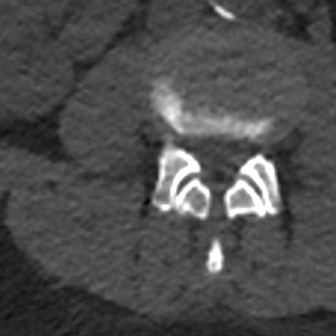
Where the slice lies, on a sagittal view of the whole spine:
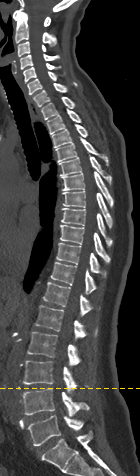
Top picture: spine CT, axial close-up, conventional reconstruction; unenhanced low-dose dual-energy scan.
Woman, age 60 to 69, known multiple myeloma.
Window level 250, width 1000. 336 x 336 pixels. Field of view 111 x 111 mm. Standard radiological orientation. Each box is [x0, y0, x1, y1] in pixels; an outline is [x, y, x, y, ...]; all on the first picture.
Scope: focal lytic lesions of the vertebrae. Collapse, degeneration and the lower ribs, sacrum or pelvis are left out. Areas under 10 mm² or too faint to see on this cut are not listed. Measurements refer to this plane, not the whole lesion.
The slice cuts parts of L3 and L4.
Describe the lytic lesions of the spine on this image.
No lytic lesion was outlined on this cut.